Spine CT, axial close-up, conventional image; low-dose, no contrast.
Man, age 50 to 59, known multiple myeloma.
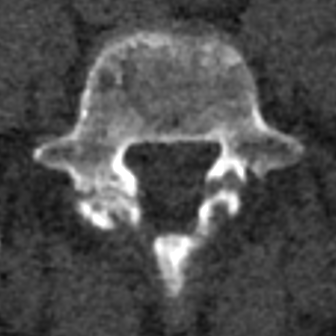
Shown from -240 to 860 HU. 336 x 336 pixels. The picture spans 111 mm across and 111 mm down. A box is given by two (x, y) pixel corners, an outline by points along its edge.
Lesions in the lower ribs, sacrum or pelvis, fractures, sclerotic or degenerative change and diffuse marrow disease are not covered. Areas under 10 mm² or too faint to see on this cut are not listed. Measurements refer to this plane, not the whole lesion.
The slice lies in the lumbar spine.
Vertebra: (33, 30)-(303, 296).
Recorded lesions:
Lytic lesion, 6 mm, at (98, 75)-(112, 92).
In all, one lytic lesion on this image.